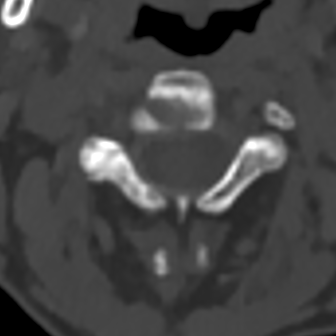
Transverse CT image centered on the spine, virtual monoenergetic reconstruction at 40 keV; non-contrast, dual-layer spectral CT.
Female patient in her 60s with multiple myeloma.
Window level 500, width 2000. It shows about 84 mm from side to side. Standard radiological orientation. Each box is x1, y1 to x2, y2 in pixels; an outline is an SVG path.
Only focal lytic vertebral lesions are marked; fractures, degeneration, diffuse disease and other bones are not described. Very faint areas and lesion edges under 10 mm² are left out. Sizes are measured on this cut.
Levels in the slice: C2 and C3.
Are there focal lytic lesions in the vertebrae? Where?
No focal lytic lesion is marked on this image.